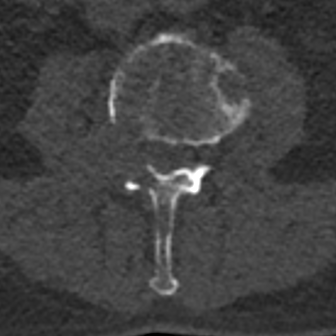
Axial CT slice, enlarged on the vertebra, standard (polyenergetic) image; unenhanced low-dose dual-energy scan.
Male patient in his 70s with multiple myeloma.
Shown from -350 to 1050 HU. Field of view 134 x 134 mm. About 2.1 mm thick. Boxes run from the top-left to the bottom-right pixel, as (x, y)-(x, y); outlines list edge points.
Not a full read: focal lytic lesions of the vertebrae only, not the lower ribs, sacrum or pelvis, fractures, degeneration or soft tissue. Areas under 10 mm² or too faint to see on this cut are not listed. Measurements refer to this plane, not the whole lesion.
Lumbar spine.
Findings:
Focal osteolytic lesion, 12 x 8 mm, at (118, 115)-(143, 137); attenuation near 20 HU. 28 x 15 mm focal osteolytic lesion, outline (171, 44) (190, 49) (192, 56) (185, 62) (190, 64) (190, 68) (187, 71) (173, 69) (171, 71) (173, 75) (168, 84) (164, 83) (159, 76) (153, 79) (148, 86) (136, 91) (133, 87) (140, 79) (135, 75) (135, 71) (139, 68) (138, 60) (144, 59) (148, 53) (155, 50) (164, 59) (169, 58) (171, 54) (168, 49); attenuation near 20 HU. Focal osteolytic lesion, 13 x 8 mm, at (218, 73)-(244, 101); attenuation near 30 HU.
Total: three focal osteolytic lesions. Largest: 28 x 15 mm.